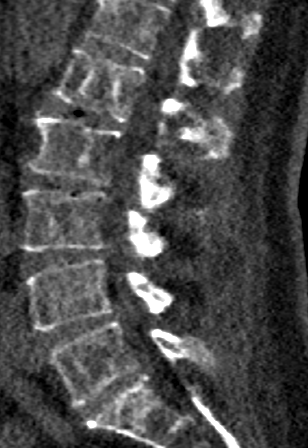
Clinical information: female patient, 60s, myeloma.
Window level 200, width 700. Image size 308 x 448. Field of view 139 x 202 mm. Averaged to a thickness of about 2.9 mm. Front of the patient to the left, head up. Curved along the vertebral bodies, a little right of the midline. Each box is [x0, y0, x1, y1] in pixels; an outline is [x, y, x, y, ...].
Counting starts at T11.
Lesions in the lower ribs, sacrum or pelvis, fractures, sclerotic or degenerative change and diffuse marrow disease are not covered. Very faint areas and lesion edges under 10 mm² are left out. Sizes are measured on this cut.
Sagittal reconstruction of a spine CT, conventional image; low-dose technique without contrast.
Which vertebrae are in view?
Levels shown: T11 to L5.
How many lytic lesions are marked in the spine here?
Six focal lytic lesions.
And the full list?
- Partly shown focal lytic lesion, outline [137, 0, 150, 0, 152, 2, 148, 5, 151, 8, 157, 9, 163, 18, 161, 20, 155, 20, 155, 15, 142, 15, 138, 22, 127, 26, 121, 19, 122, 16, 125, 12, 134, 13, 136, 11, 135, 2].
- 15 x 8 mm focal lytic lesion, in 3 parts (size of the first), [92, 74, 110, 106], [66, 64, 86, 91] and [118, 87, 134, 102].
- 32 x 18 mm focal lytic lesion, outline [56, 125, 78, 126, 80, 133, 88, 139, 93, 135, 112, 136, 116, 142, 108, 156, 108, 171, 106, 173, 96, 172, 92, 166, 90, 162, 92, 145, 86, 145, 76, 157, 75, 162, 68, 158, 66, 150, 58, 150, 57, 144, 53, 142, 53, 127].
- 24 x 19 mm focal lytic lesion, outline [35, 200, 42, 204, 48, 201, 55, 207, 66, 203, 69, 209, 68, 218, 72, 224, 69, 230, 63, 233, 62, 227, 55, 219, 56, 213, 47, 212, 45, 214, 47, 217, 47, 225, 43, 226, 39, 231, 41, 242, 39, 244, 32, 244, 31, 231, 33, 227, 31, 221, 35, 214, 41, 211, 39, 207, 35, 205].
- 14 x 6 mm focal lytic lesion, at [37, 293, 49, 324].
- 24 x 13 mm focal lytic lesion, outline [108, 329, 112, 329, 115, 335, 115, 350, 112, 357, 104, 359, 108, 372, 102, 373, 96, 380, 83, 364, 83, 359, 87, 355, 85, 350, 88, 345, 93, 348, 97, 345, 103, 347, 107, 343].